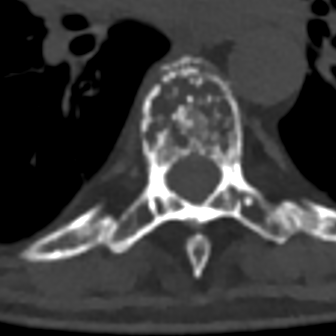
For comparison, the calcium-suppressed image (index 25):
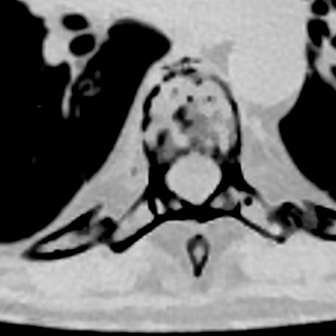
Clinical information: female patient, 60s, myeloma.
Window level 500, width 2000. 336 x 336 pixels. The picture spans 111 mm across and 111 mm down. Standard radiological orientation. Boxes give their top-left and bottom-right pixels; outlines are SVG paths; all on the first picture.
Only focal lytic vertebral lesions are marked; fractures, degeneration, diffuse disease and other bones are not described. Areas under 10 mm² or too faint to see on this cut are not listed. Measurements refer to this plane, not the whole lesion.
First image: transverse CT image centered on the spine, monoenergetic 40 keV image; non-contrast, dual-layer spectral CT.
Region: thoracic spine.
Levels in the slice: T8 and T9.
The vertebra's cross-section is at x1=107 y1=62 x2=292 y2=252.
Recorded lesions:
[{"label": "focal osteolytic lesion", "size": "30 x 18 mm", "location": "in 2 parts (size of the first), outline M174 78H184L197 87L211 81L221 87L222 93L220 95L208 93L204 97L197 98L189 95L186 103L179 104L169 114V118L186 138L185 145H179L168 128L156 131L153 142H150L146 138V132L152 123L160 121L158 116L152 115V100L160 94L161 85L170 84Z and outline M221 99L225 100L231 108L230 115L223 123L231 126L228 132V146L225 150L220 147L219 132L209 128L210 120L196 108L197 105H208Z"}]